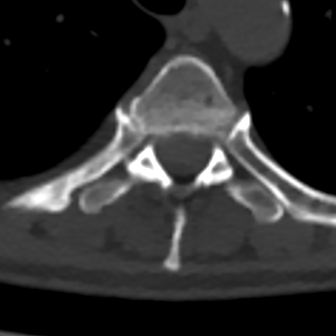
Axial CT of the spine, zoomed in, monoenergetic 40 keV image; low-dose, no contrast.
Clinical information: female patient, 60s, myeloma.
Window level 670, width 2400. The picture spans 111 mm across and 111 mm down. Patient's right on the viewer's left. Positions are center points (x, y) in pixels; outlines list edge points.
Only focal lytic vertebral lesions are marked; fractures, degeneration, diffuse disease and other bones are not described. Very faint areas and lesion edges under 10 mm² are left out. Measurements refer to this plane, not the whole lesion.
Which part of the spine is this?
Thoracic spine.
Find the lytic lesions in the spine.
No focal lytic lesion is marked on this image.